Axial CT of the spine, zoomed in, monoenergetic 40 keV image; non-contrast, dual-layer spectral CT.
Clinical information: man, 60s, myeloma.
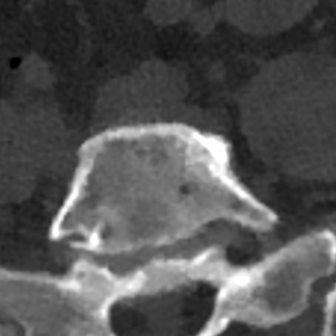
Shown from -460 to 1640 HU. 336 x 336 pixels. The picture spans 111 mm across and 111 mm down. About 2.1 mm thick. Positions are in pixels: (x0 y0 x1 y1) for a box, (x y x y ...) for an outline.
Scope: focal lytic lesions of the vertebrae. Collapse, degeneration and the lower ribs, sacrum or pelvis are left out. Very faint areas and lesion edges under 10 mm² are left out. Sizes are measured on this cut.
Region: lumbar spine.
This is L5.
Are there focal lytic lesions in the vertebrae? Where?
No lytic lesion was outlined on this cut.